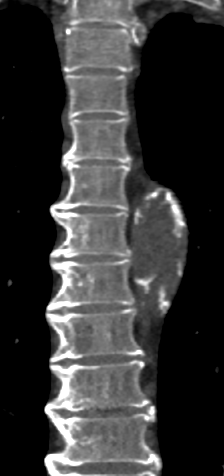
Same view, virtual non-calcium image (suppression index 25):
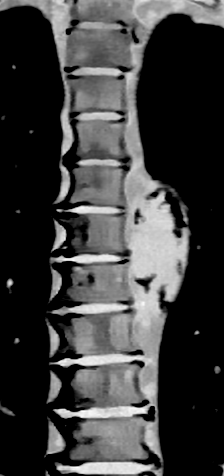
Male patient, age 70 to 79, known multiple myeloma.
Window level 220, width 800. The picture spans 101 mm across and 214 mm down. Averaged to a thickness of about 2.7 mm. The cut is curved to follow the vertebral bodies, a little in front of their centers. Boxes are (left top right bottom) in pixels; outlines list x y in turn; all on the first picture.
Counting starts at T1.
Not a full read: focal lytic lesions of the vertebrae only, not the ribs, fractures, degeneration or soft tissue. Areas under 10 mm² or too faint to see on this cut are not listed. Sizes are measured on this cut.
Top picture: coronal CT reformat of the spine, conventional image; low-dose, no contrast.
Vertebrae in view: T1 to T11.
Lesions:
| Label | Size on this cut | Position |
|---|---|---|
| focal lytic lesion | 8 mm | (112 170 119 187) |